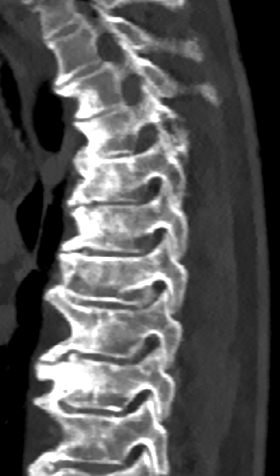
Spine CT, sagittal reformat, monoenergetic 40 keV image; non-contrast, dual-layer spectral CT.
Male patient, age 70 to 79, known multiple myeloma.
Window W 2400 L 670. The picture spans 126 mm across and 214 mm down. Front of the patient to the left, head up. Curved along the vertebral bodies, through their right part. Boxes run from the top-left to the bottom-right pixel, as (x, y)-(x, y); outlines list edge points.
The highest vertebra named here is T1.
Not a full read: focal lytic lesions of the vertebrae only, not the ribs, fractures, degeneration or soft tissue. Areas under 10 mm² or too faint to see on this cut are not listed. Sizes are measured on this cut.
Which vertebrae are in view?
Vertebrae in view: T1 to T11.
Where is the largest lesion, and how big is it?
8 by 7 mm focal lytic lesion, at (132, 186)-(147, 200).
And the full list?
- 6 by 3 mm focal lytic lesion, at (164, 121)-(171, 132).
- 8 by 7 mm focal lytic lesion, at (132, 186)-(147, 200).
- 5 by 4 mm focal lytic lesion, at (134, 237)-(144, 247).